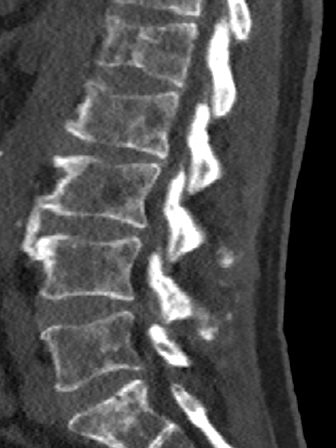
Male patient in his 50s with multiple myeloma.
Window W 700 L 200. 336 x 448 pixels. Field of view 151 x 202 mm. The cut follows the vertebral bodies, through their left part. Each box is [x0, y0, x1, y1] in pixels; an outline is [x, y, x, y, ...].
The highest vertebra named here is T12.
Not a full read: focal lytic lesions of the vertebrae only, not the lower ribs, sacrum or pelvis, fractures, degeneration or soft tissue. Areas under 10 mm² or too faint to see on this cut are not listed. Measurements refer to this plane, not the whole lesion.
Sagittal CT reformat of the spine, monoenergetic 120 keV image; non-contrast, dual-layer spectral CT.
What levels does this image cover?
The image shows T12 to L5.
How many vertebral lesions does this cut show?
Eight focal lytic lesions.
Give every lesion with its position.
- Focal lytic lesion, 8 x 4 mm, at [105, 46, 117, 61].
- Focal lytic lesion, 17 x 10 mm, seen as 2 separate areas, of which the first was measured, [155, 30, 186, 54] and [120, 29, 139, 42].
- Focal lytic lesion, 10 x 5 mm, at [157, 64, 179, 74].
- Focal lytic lesion, 17 x 8 mm, seen as 2 separate areas, of which the first was measured, outline [98, 92, 106, 93, 111, 103, 109, 107, 101, 113, 101, 122, 97, 126, 88, 126, 92, 120, 92, 106] and [137, 105, 163, 132].
- Focal lytic lesion, 38 x 22 mm, outline [90, 164, 103, 173, 118, 172, 124, 179, 137, 180, 133, 182, 142, 184, 136, 187, 135, 194, 125, 198, 122, 205, 103, 205, 95, 213, 68, 209, 60, 200, 68, 192, 68, 184, 83, 182, 79, 180, 80, 175].
- Focal lytic lesion, 20 x 14 mm, outline [101, 247, 111, 248, 103, 254, 108, 262, 116, 264, 120, 273, 115, 273, 106, 269, 103, 274, 96, 274, 96, 272, 100, 270, 97, 266, 98, 262, 96, 260, 90, 260, 88, 262, 88, 267, 93, 274, 89, 279, 81, 281, 78, 275, 79, 267, 83, 264, 77, 262, 82, 257, 94, 258, 96, 252].
- Focal lytic lesion, 4 x 3 mm, at [62, 377, 70, 384].
- Focal lytic lesion, 34 x 22 mm, outline [118, 317, 122, 317, 129, 324, 128, 331, 119, 333, 124, 338, 123, 347, 125, 351, 137, 363, 116, 363, 105, 356, 101, 360, 100, 367, 95, 367, 92, 363, 89, 364, 91, 369, 89, 376, 79, 377, 81, 358, 90, 341, 97, 340, 99, 342, 98, 350, 101, 354, 106, 354, 107, 349, 114, 352, 119, 350, 121, 343, 112, 343, 109, 335, 109, 325].